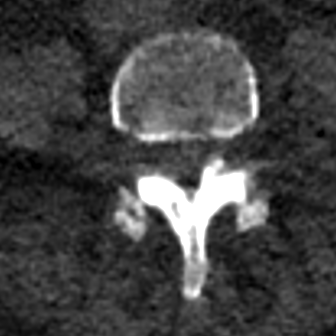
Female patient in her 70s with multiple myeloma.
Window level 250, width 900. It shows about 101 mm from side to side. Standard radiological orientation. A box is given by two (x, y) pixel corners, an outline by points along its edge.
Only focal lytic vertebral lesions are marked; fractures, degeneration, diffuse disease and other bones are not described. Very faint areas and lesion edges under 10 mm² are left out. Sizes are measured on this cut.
Transverse CT image centered on the spine, conventional image; low-dose technique without contrast.
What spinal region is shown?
The slice lies in the lumbar spine.
The slice passes through L4.
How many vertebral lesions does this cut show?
No lytic lesion is recorded on this cut.